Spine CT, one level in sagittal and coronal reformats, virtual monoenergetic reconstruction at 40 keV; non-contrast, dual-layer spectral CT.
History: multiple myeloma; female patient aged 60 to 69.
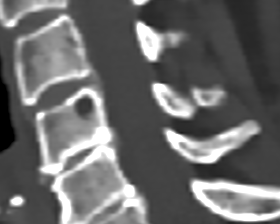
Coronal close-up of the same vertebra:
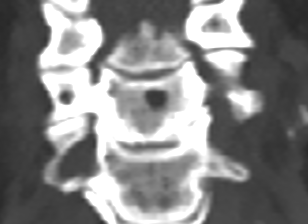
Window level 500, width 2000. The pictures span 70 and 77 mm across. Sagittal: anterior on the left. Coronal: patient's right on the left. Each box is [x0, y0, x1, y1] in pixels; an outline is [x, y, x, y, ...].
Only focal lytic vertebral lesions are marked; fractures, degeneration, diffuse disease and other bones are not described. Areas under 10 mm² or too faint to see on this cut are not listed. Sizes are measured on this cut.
Cervical spine.
The pictures are centered on C4. Neighbors in view: C2, C3, C5 and C6.
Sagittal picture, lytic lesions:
[{"label": "osteolytic lesion", "size": "0.6 x 0.5 cm", "location": "[74, 96, 92, 119]"}]
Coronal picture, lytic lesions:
[{"label": "osteolytic lesion", "size": "0.6 x 0.6 cm", "location": "[144, 88, 167, 111]"}]
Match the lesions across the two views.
The lesion at [74, 96, 92, 119] (sagittal) is the one at [144, 88, 167, 111] (coronal): 5 mm front to back, 6 mm side to side, 6 mm tall.